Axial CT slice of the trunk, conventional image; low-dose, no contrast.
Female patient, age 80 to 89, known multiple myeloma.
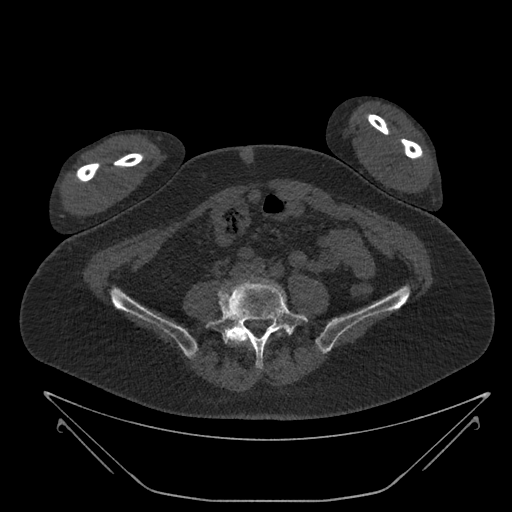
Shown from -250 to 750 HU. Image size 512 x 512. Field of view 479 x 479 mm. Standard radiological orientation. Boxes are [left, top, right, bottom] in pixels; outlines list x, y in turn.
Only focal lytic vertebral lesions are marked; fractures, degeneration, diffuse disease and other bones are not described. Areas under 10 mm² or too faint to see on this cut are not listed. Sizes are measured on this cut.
Region: lumbar spine.
Spine lesions on this image:
No lytic lesion was outlined on this cut.